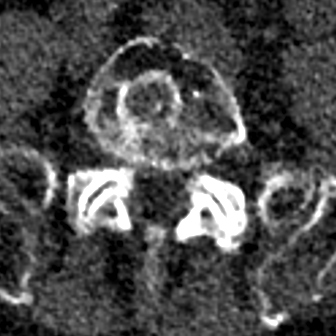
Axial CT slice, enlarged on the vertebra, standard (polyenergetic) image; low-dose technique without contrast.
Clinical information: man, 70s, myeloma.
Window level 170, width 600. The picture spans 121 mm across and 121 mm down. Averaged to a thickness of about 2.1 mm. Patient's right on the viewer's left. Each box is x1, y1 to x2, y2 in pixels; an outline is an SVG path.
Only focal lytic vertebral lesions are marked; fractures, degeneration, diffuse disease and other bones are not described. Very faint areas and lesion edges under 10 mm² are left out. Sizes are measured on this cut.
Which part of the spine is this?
Region: lumbar spine.
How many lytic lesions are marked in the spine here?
One lytic lesion.
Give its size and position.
- 36 mm lytic lesion, in 2 parts (size of the first), outline M131 46L171 48L183 59L203 65L208 71L210 83L200 90H183L182 84L172 77L167 67L145 69L131 80L116 77L112 68L118 56Z and x1=104 y1=92 x2=116 y2=114.